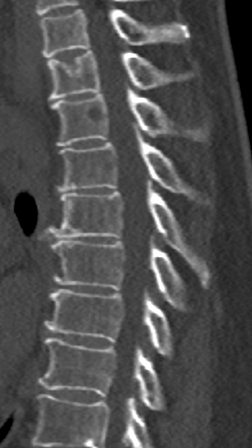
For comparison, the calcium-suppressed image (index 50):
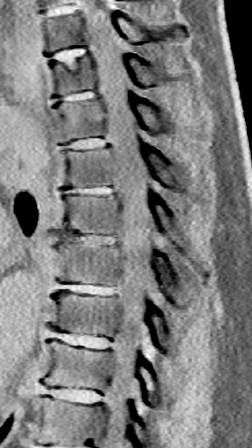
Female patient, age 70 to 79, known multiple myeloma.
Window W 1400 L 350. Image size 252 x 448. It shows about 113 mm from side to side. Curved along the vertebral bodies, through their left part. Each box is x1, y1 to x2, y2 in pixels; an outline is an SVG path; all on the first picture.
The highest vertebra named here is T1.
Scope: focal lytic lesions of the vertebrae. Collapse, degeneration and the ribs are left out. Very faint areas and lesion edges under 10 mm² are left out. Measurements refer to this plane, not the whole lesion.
Top picture: spine CT, sagittal reformat, conventional image; low-dose technique without contrast.
Vertebrae in view: T1 to T10.
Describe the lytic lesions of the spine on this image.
Osteolytic lesion, 12 by 4 mm, at x1=120 y1=22 x2=141 y2=40. 5 by 3 mm osteolytic lesion, at x1=58 y1=67 x2=65 y2=77. Osteolytic lesion, 6 by 4 mm, at x1=85 y1=74 x2=94 y2=86. Osteolytic lesion, 6 by 5 mm, at x1=89 y1=108 x2=100 y2=118. 9 by 6 mm osteolytic lesion, at x1=52 y1=369 x2=71 y2=383.
Summary: five osteolytic lesions. Largest: 12 by 4 mm.